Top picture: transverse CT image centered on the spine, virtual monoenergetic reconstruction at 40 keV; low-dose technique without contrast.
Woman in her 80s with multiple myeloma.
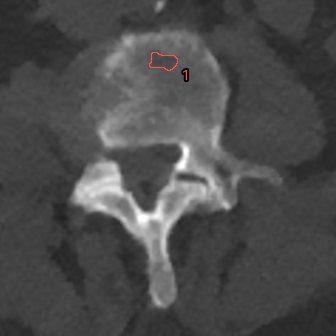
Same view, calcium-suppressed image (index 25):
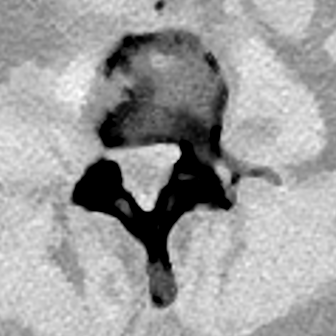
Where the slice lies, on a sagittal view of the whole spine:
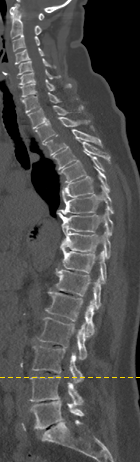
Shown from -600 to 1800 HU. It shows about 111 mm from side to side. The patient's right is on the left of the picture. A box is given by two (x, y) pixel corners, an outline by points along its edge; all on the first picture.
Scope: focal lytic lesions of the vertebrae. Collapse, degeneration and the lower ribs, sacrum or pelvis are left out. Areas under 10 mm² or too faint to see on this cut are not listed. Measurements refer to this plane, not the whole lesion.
Levels in the slice: L3 and L4.
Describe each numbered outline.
1. Focal osteolytic lesion, 9 x 5 mm, at (150, 53)-(176, 69).